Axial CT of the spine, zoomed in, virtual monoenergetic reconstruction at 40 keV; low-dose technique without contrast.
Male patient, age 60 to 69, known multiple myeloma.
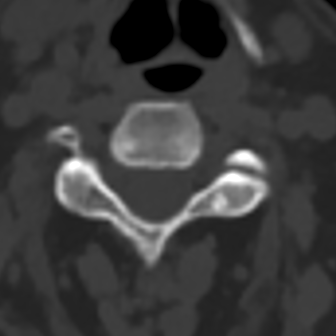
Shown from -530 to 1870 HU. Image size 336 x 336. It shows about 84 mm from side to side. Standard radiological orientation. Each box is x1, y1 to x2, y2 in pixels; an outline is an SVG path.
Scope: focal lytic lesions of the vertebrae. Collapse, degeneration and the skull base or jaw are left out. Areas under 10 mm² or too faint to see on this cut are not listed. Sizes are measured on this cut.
Region: cervical spine.
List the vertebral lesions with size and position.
No focal lytic lesion is marked on this image.